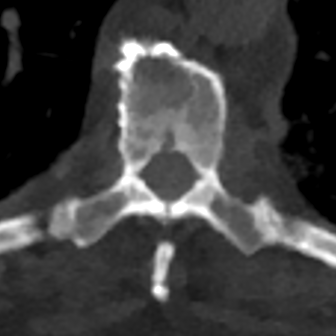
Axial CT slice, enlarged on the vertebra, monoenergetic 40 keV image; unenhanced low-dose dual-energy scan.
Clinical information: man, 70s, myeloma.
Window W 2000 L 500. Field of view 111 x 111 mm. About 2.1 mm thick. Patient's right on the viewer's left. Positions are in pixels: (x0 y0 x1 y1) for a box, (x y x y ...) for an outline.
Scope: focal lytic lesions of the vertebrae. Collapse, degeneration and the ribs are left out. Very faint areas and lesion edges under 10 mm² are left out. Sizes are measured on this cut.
The slice lies in the thoracic spine.
The slice cuts parts of T8 and T9.
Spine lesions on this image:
Osteolytic lesion, 17 by 8 mm, at (136 57 185 81).
Summary: one osteolytic lesion.